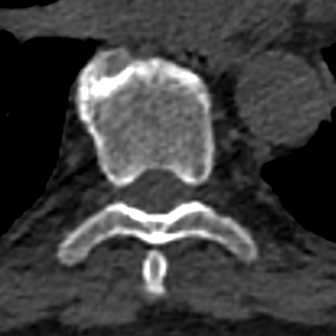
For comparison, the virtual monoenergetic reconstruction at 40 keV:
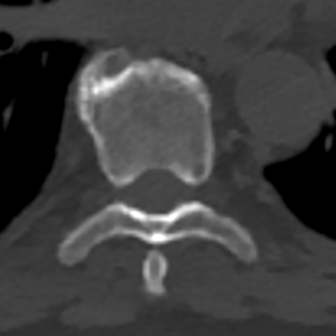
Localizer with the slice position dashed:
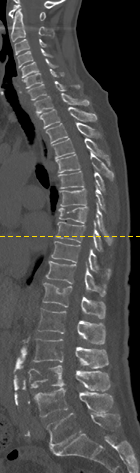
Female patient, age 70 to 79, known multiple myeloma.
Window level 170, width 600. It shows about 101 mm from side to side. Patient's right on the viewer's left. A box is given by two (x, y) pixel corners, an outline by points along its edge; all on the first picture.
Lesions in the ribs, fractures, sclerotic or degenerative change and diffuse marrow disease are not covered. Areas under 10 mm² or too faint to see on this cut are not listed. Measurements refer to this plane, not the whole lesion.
Top picture: spine CT, axial close-up, conventional reconstruction; low-dose technique without contrast.
Levels in the slice: T8 and T9.
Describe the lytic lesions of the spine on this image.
No lytic lesion was outlined on this cut.